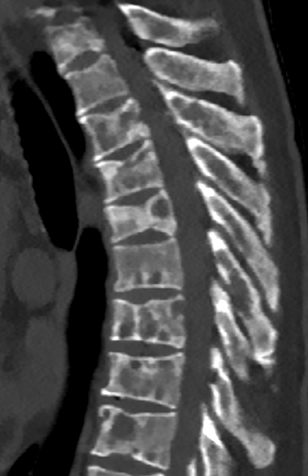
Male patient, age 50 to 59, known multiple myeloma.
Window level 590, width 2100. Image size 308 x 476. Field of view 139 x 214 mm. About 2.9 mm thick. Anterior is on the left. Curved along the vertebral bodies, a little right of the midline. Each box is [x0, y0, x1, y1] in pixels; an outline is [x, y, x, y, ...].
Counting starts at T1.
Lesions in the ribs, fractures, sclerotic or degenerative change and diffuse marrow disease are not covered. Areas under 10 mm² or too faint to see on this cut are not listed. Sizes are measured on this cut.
Sagittal reconstruction of a spine CT, virtual monoenergetic reconstruction at 40 keV; low-dose, no contrast.
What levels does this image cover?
Vertebrae in view: T1 to T11.
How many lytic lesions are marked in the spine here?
13 focal osteolytic lesions.
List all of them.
- Focal osteolytic lesion, partly visible, seen as 2 separate areas, [39, 0, 61, 7] and [58, 9, 73, 17].
- Focal osteolytic lesion, 11 x 5 mm, at [99, 63, 121, 76].
- Focal osteolytic lesion, 12 x 8 mm, at [94, 123, 115, 149].
- Focal osteolytic lesion, 10 x 6 mm, at [120, 112, 132, 131].
- Focal osteolytic lesion, 20 x 14 mm, outline [144, 149, 151, 149, 140, 162, 132, 167, 132, 169, 143, 176, 149, 177, 145, 180, 144, 185, 127, 187, 123, 183, 124, 176, 118, 174, 118, 168, 121, 168, 125, 162, 136, 160].
- Focal osteolytic lesion, 8 x 7 mm, at [153, 199, 167, 216].
- Focal osteolytic lesion, 6 x 5 mm, at [149, 272, 159, 283].
- Focal osteolytic lesion, 11 x 8 mm, at [231, 290, 249, 314].
- Focal osteolytic lesion, 18 x 9 mm, seen as 2 separate areas, of which the first was measured, outline [141, 308, 148, 309, 152, 316, 156, 331, 165, 332, 167, 334, 166, 339, 160, 339, 156, 332, 153, 335, 143, 335, 148, 322, 144, 316, 140, 314] and [120, 317, 132, 337].
- Focal osteolytic lesion, 8 x 7 mm, at [173, 300, 187, 314].
- Focal osteolytic lesion, 15 x 6 mm, seen as 2 separate areas, of which the first was measured, [120, 370, 145, 395] and [155, 389, 163, 399].
- Focal osteolytic lesion, 4 x 3 mm, at [131, 361, 139, 368].
- Focal osteolytic lesion, 15 x 11 mm, at [109, 413, 135, 443].